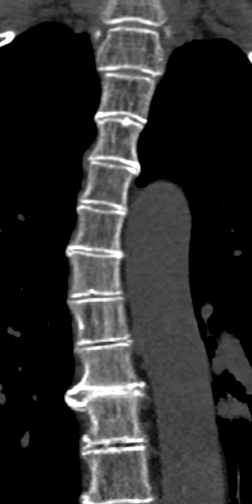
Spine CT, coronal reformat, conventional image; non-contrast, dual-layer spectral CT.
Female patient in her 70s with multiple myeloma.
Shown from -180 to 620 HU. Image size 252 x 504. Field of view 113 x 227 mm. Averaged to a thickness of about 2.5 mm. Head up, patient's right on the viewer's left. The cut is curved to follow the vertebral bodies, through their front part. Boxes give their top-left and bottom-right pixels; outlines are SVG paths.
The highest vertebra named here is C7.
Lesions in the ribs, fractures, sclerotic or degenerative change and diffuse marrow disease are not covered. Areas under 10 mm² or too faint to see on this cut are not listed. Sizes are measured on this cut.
Vertebrae in view: C7 to T10.
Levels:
C7: x1=101 y1=0 x2=165 y2=25
T1: x1=96 y1=28 x2=164 y2=74
T2: x1=96 y1=74 x2=155 y2=121
T3: x1=90 y1=119 x2=142 y2=165
T4: x1=81 y1=162 x2=136 y2=208
T5: x1=70 y1=206 x2=125 y2=254
T6: x1=68 y1=252 x2=121 y2=296
T7: x1=70 y1=298 x2=129 y2=343
T8: x1=68 y1=343 x2=143 y2=393
T9: x1=66 y1=391 x2=144 y2=444
T10: x1=82 y1=446 x2=153 y2=503
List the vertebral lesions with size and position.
- Lytic lesion, 14 x 5 mm, at x1=144 y1=36 x2=156 y2=67.
- Lytic lesion, 17 x 11 mm, at x1=114 y1=80 x2=138 y2=110.
- Lytic lesion, 8 x 5 mm, at x1=116 y1=127 x2=127 y2=141.
- Lytic lesion, 15 x 9 mm, outline M99 168L105 169L109 174L107 177V186L110 188L111 193L108 194L104 190L100 192L98 196L100 198H91L89 196L96 186L95 182Z.
- Lytic lesion, 14 x 3 mm, seen as 2 separate areas, of which the first was measured, x1=84 y1=305 x2=92 y2=335 and x1=97 y1=310 x2=101 y2=323.
- Lytic lesion, 4 x 3 mm, at x1=126 y1=423 x2=133 y2=430.
- Lytic lesion, 13 x 5 mm, seen as 2 separate areas, of which the first was measured, x1=103 y1=460 x2=114 y2=487 and x1=100 y1=488 x2=107 y2=498.